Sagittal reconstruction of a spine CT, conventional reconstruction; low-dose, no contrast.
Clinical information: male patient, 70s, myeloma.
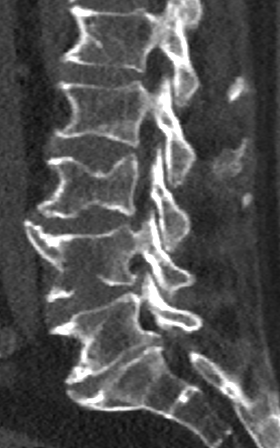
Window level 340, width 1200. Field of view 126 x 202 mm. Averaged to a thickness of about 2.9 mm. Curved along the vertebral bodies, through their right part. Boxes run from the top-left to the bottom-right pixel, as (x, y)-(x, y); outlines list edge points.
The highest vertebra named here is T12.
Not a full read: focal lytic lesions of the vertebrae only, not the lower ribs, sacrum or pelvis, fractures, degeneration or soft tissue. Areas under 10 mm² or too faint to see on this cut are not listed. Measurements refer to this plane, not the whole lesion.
Vertebrae in view: T12 to L5.
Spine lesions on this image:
19 by 11 mm focal osteolytic lesion, at (66, 173)-(107, 198). 25 by 21 mm focal osteolytic lesion, outline (83, 238) (89, 239) (89, 245) (93, 249) (101, 250) (102, 256) (106, 259) (104, 270) (108, 271) (108, 274) (98, 273) (95, 276) (97, 281) (82, 290) (66, 289) (62, 285) (62, 280) (70, 269) (64, 265) (68, 261) (67, 253) (70, 244).
Summary: two focal osteolytic lesions. Largest: 25 by 21 mm.